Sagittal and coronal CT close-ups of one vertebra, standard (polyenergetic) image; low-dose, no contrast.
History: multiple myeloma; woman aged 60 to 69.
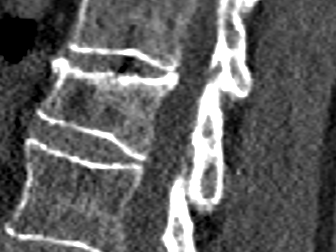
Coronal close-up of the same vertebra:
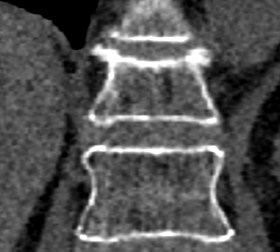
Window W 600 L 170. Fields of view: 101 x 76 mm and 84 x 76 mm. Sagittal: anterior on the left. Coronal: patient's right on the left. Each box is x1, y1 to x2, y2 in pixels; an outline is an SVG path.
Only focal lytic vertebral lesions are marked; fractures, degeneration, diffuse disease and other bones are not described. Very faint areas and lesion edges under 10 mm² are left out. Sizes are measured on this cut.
Region: thoracic and lumbar spine.
Centered on T12. Neighbors in view: T11 and L1.
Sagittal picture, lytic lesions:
Focal lytic lesion, 1.0 x 0.6 cm, outline M77 83H87L95 90L92 97L85 101V111L81 112L74 111L68 101L77 90Z.
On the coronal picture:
0.9 x 0.4 cm focal lytic lesion, at x1=161 y1=71 x2=175 y2=100.
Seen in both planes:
Sagittal x1=68 y1=83 x2=95 y2=112 matches coronal x1=161 y1=71 x2=175 y2=100; AP 8 mm, transverse 4 mm, craniocaudal 9 mm.